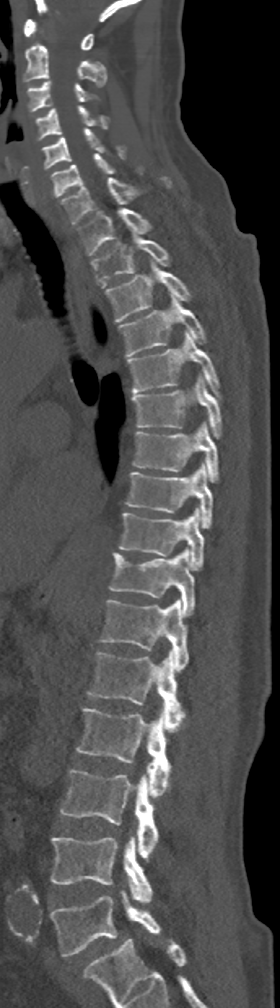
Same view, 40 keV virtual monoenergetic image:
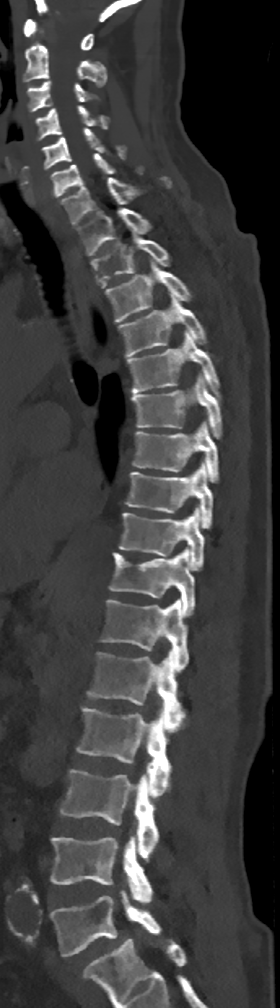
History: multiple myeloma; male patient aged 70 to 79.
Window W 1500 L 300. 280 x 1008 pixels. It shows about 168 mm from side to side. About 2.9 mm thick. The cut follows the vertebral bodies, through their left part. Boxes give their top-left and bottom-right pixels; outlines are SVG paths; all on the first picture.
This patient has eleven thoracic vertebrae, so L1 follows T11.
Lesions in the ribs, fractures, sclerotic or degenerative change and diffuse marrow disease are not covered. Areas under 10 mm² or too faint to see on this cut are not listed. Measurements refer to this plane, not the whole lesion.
Top picture: sagittal CT reformat of the spine, conventional image; low-dose technique without contrast.
Vertebrae in view: C1 to L5.
Lesions:
- 7 by 4 mm focal osteolytic lesion, at x1=83 y1=226 x2=93 y2=232.
- 18 by 10 mm focal osteolytic lesion, at x1=99 y1=255 x2=124 y2=275.
- 7 by 5 mm focal osteolytic lesion, at x1=85 y1=866 x2=95 y2=874.
- 15 by 9 mm focal osteolytic lesion, at x1=89 y1=901 x2=107 y2=923.